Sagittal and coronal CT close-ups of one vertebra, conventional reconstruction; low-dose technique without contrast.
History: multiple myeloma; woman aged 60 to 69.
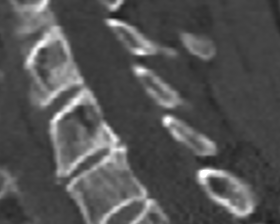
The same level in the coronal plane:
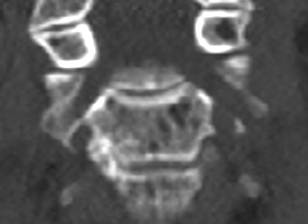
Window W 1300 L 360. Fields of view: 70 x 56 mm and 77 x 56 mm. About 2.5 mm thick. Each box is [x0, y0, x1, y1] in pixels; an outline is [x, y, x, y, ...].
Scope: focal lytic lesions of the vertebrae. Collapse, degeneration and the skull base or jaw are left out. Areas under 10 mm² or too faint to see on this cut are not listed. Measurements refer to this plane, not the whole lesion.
Cervical spine.
The pictures are centered on C5. Also in view: C3, C4, C6 and C7.
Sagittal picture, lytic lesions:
- 0.8 x 0.3 cm focal osteolytic lesion, at [73, 105, 92, 133].
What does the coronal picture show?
0.6 x 0.5 cm focal osteolytic lesion, outline [172, 104, 187, 105, 184, 125, 169, 114].
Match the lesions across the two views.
The lesion at [73, 105, 92, 133] (sagittal) is the one at [169, 104, 188, 125] (coronal): 5 mm front to back, 5 mm side to side, 7 mm tall.